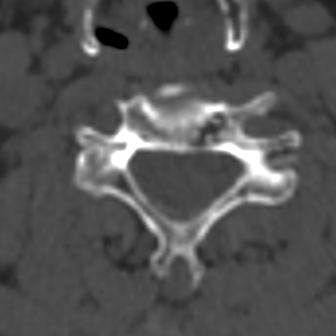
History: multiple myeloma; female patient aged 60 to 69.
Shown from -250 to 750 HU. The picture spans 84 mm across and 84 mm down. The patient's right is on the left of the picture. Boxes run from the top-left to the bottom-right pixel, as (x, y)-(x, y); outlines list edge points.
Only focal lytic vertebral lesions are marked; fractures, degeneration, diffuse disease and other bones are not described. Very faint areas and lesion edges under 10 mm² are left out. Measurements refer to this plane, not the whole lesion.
Transverse CT image centered on the spine, standard (polyenergetic) image; low-dose technique without contrast.
Cervical spine.
Level: C5.
Vertebra: (74, 92)-(301, 282).
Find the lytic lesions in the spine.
10 x 4 mm lytic lesion, outline (215, 116) (223, 117) (223, 125) (216, 132) (215, 139) (207, 134) (203, 145) (195, 145) (194, 140) (201, 129) (207, 123) (219, 121).
Summary: one lytic lesion.